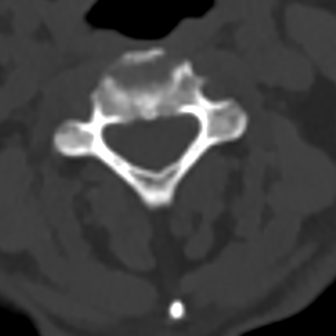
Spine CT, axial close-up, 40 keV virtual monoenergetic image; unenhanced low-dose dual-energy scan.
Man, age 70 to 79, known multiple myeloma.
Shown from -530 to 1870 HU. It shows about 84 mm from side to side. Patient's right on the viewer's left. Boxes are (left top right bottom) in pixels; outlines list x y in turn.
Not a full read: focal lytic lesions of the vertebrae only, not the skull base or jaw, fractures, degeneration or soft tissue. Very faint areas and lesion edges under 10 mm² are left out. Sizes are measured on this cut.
The slice lies in the cervical spine.
This is C4.
C4 lies at (55 63 245 207).
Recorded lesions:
No lytic lesion was outlined on this cut.